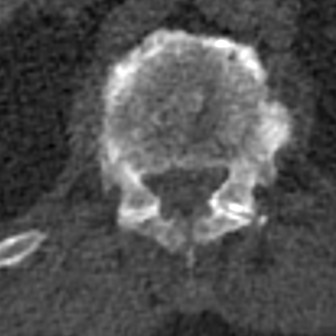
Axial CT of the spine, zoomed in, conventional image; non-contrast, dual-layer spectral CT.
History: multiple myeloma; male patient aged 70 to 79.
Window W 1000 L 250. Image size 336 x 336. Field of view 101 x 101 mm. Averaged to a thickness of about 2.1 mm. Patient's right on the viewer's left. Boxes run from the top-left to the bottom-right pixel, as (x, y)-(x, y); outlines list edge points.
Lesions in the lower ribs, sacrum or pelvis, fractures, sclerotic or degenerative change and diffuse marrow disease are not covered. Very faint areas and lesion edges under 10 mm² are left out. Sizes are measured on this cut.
Region: thoracic and lumbar spine.
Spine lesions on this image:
No focal lytic lesion is marked on this image.